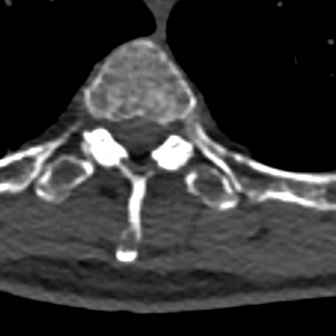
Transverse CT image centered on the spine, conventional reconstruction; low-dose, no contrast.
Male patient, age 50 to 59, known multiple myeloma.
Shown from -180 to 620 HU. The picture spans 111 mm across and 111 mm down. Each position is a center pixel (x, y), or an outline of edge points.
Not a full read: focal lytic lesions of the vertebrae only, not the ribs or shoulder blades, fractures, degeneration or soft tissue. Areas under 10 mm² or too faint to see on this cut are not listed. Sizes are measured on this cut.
Region: thoracic spine.
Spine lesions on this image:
[{"label": "osteolytic lesion", "size": "12 x 7 mm", "location": "outline (106, 74) (117, 77) (118, 81) (107, 87) (107, 105) (106, 108) (101, 109) (90, 99) (90, 93) (97, 89)", "density": "mean about 130 HU"},
{"label": "osteolytic lesion", "size": "5 x 4 mm", "location": "center (182, 99)"}]